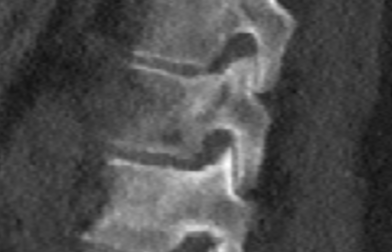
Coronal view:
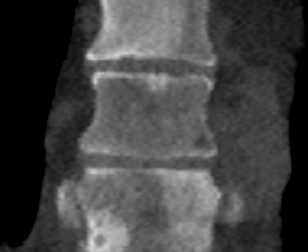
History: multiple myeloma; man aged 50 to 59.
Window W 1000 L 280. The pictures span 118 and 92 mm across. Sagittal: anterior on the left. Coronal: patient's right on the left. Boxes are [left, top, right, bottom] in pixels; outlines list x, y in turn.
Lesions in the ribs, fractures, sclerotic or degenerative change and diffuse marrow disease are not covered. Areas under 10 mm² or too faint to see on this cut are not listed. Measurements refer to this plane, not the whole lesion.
Two enlarged CT reformats of a vertebra, sagittal then coronal, virtual monoenergetic reconstruction at 80 keV; non-contrast, dual-layer spectral CT.
Thoracic spine.
The pictures are centered on T10. Also in view: T9 and T11.
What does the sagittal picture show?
0.6 x 0.4 cm focal lytic lesion, at [161, 131, 182, 144].
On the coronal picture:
Focal lytic lesion, 0.5 x 0.4 cm, at [195, 135, 210, 147].
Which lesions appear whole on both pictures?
Sagittal [161, 131, 182, 144] matches coronal [195, 135, 210, 147]; AP 6 mm, transverse 5 mm, craniocaudal 4 mm.